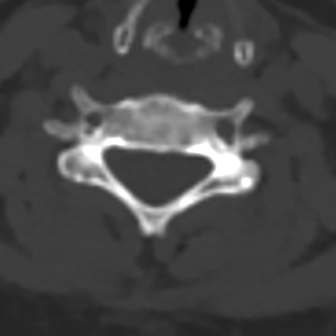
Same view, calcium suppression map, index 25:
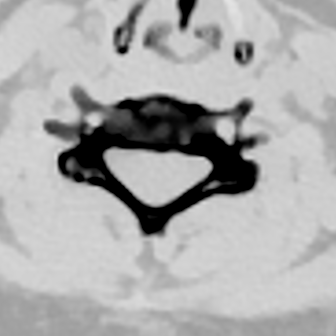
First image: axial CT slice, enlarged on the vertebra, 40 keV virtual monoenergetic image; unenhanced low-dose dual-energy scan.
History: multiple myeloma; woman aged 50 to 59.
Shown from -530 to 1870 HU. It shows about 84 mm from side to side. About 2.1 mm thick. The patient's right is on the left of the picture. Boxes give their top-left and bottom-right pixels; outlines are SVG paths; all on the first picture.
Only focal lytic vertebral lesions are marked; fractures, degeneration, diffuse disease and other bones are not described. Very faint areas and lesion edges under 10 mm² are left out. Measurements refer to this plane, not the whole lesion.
Region: cervical spine.
Vertebra: x1=44 y1=86 x2=267 y2=236.
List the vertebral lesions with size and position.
No lytic lesion was outlined on this cut.